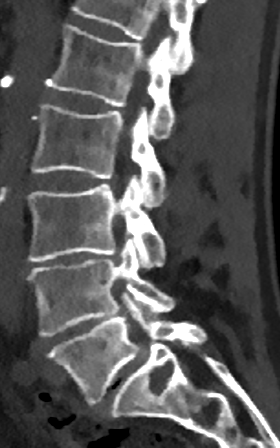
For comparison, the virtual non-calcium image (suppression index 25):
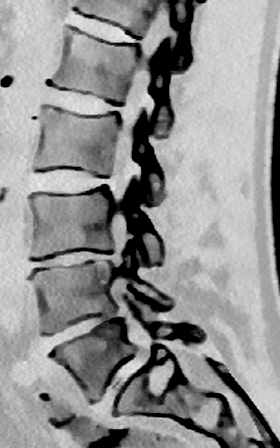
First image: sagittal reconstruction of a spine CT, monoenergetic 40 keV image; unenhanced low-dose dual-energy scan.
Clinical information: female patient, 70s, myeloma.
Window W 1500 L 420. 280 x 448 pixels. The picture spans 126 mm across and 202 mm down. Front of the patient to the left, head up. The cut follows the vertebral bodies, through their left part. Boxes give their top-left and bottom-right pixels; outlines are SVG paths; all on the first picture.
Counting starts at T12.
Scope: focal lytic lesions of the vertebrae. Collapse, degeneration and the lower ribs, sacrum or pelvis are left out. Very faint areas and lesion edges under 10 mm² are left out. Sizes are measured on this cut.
The image shows T12 to L5.
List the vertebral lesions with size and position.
Focal lytic lesion, 8 x 4 mm, at x1=72 y1=35 x2=82 y2=52. 6 x 3 mm focal lytic lesion, at x1=55 y1=124 x2=61 y2=136. Focal lytic lesion, 6 x 4 mm, at x1=81 y1=127 x2=92 y2=138.
In all, three focal lytic lesions on this image. The largest measures 8 x 4 mm.